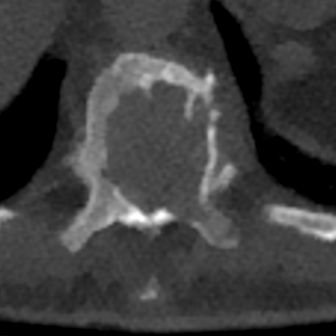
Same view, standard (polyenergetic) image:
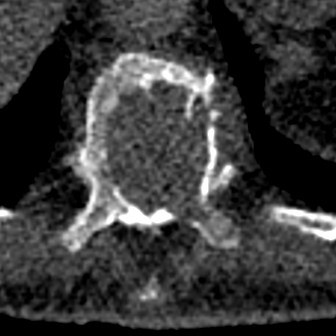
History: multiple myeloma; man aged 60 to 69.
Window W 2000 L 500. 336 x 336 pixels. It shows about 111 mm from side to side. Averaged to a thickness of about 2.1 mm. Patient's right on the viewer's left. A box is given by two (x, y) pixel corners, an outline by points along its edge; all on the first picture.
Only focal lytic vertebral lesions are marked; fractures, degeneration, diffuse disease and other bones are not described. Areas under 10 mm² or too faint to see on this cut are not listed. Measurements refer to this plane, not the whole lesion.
First image: axial CT of the spine, zoomed in, monoenergetic 40 keV image; low-dose technique without contrast.
The slice lies in the thoracic spine.
Vertebra: (63, 53)-(239, 250).
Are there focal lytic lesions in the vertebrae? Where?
| Label | Size on this cut | Position |
|---|---|---|
| focal lytic lesion | 37 mm | outline (156, 83) (186, 90) (183, 116) (188, 121) (199, 107) (194, 102) (197, 98) (207, 111) (204, 139) (191, 154) (196, 157) (204, 149) (207, 160) (193, 171) (176, 162) (153, 159) (107, 160) (107, 117) (118, 106) (119, 96) (138, 89) (150, 99) |